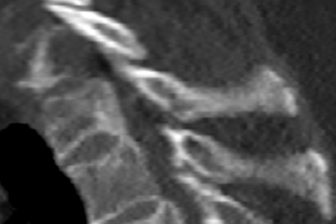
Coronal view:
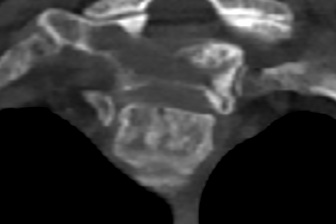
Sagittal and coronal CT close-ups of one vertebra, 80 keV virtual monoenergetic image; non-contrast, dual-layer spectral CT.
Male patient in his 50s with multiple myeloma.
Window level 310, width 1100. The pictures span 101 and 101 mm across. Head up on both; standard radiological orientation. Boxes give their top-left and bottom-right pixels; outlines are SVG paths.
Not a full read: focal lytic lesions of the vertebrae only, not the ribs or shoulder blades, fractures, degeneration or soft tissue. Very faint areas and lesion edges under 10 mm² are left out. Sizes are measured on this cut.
Cervical and thoracic spine.
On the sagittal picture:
13 x 9 mm osteolytic lesion, in 2 parts (size of the first), outline M64 32L80 36L88 44L85 48L66 45L64 52L67 64L62 71L56 72L49 50L52 40Z and x1=12 y1=54 x2=28 y2=74.
12 x 5 mm osteolytic lesion, in 2 parts (size of the first), outline M78 116L93 120L85 128L78 129L72 140L59 138L58 133L65 124Z and x1=51 y1=100 x2=70 y2=116.
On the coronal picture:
- 21 x 10 mm osteolytic lesion, in 4 parts (size of the first), outline M103 26H116L126 38L133 41L145 40L149 43L146 50L137 57L140 63L147 66L148 73L139 75L133 66L123 65L109 49H97L93 45V32Z, outline M165 84L196 90L204 98L205 104L190 108L174 105L164 92L162 87Z, outline M91 56H99L113 64L116 68L114 74L109 75L91 68Z and x1=193 y1=74 x2=208 y2=85.
- 7 x 4 mm osteolytic lesion, in 2 parts (size of the first), x1=125 y1=132 x2=143 y2=149 and x1=131 y1=110 x2=143 y2=125.
- 6 x 5 mm osteolytic lesion, in 2 parts (size of the first), x1=184 y1=126 x2=202 y2=143 and x1=157 y1=132 x2=170 y2=149.